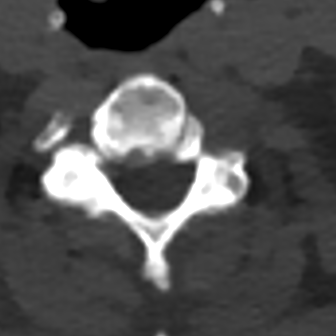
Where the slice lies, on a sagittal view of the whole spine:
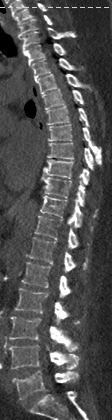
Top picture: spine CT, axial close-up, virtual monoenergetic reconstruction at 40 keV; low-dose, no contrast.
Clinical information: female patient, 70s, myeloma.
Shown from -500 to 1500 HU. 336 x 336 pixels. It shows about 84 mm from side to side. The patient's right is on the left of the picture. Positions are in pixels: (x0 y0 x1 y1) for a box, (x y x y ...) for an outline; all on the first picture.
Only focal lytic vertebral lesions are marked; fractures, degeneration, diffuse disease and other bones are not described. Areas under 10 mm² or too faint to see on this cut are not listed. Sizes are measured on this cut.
Levels in the slice: C4 and C5.
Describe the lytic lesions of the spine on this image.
No lytic lesion is recorded on this cut.